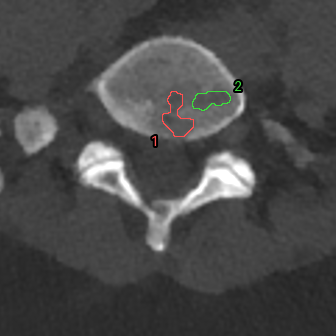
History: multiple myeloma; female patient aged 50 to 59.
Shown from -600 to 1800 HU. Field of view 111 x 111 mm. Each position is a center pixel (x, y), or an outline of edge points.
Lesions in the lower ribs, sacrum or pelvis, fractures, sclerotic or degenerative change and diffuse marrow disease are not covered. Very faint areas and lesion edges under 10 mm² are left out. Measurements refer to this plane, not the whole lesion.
Axial CT of the spine, zoomed in, virtual monoenergetic reconstruction at 40 keV; low-dose, no contrast.
Lumbar spine.
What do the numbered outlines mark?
1. Focal osteolytic lesion, 1.5 x 0.9 cm, outline (172, 92) (181, 95) (181, 104) (176, 109) (176, 115) (180, 119) (192, 120) (192, 126) (183, 135) (175, 135) (163, 120) (163, 115) (171, 112) (168, 99).
2. 1.2 x 0.5 cm focal osteolytic lesion, at center (211, 100).